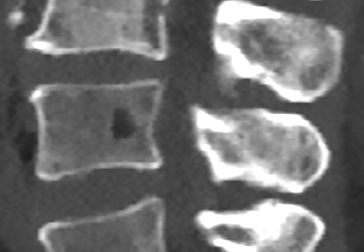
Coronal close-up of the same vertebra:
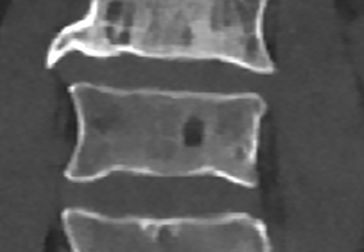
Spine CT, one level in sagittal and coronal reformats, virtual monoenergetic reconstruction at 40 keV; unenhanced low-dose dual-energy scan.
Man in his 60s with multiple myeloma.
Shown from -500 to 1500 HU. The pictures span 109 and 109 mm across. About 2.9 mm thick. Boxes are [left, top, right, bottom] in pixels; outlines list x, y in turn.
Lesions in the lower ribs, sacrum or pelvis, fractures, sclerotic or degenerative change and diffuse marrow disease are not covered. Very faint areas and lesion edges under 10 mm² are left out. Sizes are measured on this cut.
The pictures show the lumbar spine.
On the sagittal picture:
- Focal osteolytic lesion, partly visible, seen as 2 separate areas, [146, 0, 161, 17] and [146, 23, 158, 47].
- Focal osteolytic lesion, 0.9 x 0.7 cm, at [111, 109, 135, 139].
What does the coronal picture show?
- Focal osteolytic lesion, partly visible, seen as 2 separate areas, [105, 0, 122, 19] and [114, 31, 129, 43].
- Focal osteolytic lesion, 0.5 x 0.2 cm, at [247, 37, 255, 53].
- Focal osteolytic lesion, 0.9 x 0.6 cm, at [182, 117, 203, 146].
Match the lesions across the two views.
The lesion at [111, 109, 135, 139] (sagittal) is the one at [182, 117, 203, 146] (coronal): 7 mm front to back, 6 mm side to side, 9 mm tall.